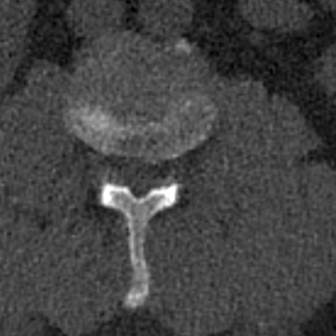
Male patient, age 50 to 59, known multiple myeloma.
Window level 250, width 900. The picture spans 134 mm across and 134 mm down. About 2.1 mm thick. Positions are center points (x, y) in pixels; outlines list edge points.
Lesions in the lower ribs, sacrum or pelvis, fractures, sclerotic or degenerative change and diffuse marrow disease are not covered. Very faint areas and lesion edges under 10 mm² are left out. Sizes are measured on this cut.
Transverse CT image centered on the spine, 80 keV virtual monoenergetic image; low-dose, no contrast.
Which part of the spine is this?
The slice lies in the lumbar spine.
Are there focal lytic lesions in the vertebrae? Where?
No lytic lesion is recorded on this cut.